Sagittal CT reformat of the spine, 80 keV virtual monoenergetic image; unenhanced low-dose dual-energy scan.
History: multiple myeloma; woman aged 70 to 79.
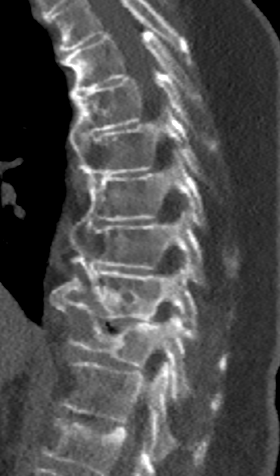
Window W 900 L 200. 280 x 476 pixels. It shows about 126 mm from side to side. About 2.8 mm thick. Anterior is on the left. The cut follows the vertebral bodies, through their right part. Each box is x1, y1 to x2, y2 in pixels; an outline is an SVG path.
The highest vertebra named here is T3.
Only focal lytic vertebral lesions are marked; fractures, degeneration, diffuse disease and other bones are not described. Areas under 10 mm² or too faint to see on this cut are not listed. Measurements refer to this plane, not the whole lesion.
The image shows T3 to L2.
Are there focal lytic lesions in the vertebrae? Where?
Osteolytic lesion, 13 mm, at x1=85 y1=144 x2=111 y2=168. 6 mm osteolytic lesion, at x1=135 y1=182 x2=144 y2=192. 11 mm osteolytic lesion, seen as 2 separate areas, of which the first was measured, x1=88 y1=234 x2=105 y2=253 and x1=77 y1=226 x2=86 y2=243.
In all, three osteolytic lesions on this image. The largest measures 13 mm.